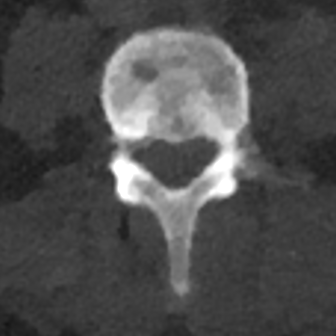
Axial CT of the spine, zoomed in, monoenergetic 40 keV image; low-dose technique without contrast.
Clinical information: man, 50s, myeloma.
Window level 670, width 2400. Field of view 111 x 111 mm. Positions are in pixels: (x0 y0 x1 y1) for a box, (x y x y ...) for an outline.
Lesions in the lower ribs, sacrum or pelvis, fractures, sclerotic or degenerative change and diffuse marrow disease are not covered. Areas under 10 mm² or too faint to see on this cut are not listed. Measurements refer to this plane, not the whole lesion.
Lumbar spine.
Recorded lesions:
9 by 5 mm lytic lesion, at (133 62 158 79).